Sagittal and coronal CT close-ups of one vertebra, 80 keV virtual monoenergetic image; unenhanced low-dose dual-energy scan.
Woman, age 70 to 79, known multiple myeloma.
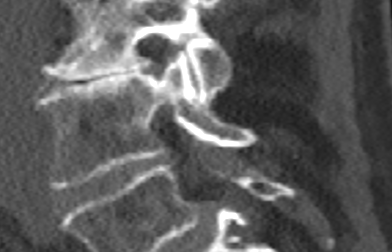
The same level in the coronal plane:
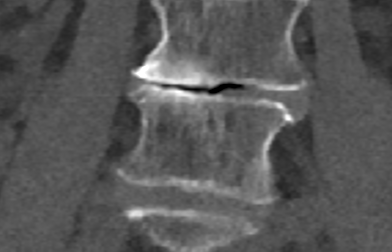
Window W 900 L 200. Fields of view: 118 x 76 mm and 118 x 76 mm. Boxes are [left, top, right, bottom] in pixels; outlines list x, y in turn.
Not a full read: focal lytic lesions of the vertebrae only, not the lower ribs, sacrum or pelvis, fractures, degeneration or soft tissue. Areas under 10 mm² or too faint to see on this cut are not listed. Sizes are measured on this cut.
Lumbar spine.
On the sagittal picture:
- Lytic lesion, 6 x 3 mm, at [80, 117, 91, 134].
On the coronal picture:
Lytic lesion, partly visible, seen as 2 separate areas, [162, 0, 180, 22] and [192, 0, 202, 14].
Lytic lesion, 6 x 3 mm, at [200, 37, 210, 55].
Lytic lesion, 6 x 4 mm, at [156, 120, 173, 137].
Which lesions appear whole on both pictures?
Sagittal [80, 117, 91, 134] matches coronal [156, 120, 173, 137]; AP 3 mm, transverse 5 mm, craniocaudal 5 mm.